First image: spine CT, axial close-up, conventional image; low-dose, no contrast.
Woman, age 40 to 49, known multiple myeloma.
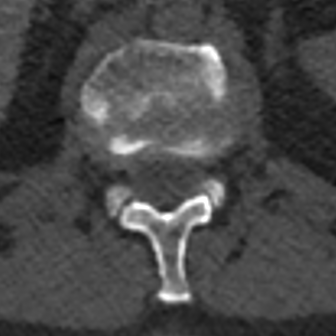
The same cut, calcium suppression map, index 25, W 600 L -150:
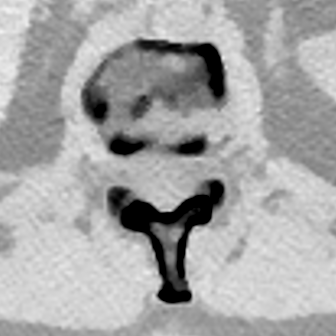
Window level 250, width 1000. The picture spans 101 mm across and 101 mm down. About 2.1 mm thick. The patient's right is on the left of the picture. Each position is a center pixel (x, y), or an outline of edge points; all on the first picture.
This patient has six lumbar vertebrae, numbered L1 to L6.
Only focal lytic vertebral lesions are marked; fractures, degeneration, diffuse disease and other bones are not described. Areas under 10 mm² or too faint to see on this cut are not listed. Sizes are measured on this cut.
Region: lumbar spine.
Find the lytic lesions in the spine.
No lytic lesion was outlined on this cut.